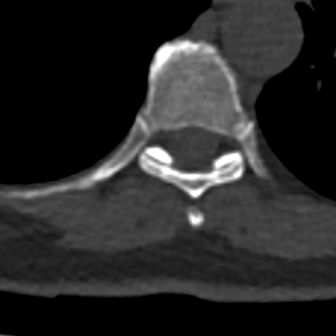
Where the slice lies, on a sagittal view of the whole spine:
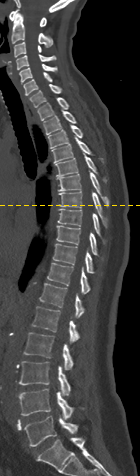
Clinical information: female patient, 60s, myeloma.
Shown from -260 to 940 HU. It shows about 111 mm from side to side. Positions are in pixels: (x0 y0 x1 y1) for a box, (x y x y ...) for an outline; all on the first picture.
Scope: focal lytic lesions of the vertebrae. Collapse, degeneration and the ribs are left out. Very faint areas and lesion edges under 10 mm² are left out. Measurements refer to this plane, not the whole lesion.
First image: axial CT slice, enlarged on the vertebra, conventional reconstruction; unenhanced low-dose dual-energy scan.
Levels in the slice: T7 and T8.
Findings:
No lytic lesion was outlined on this cut.